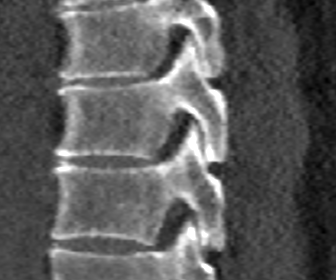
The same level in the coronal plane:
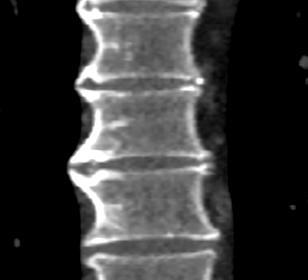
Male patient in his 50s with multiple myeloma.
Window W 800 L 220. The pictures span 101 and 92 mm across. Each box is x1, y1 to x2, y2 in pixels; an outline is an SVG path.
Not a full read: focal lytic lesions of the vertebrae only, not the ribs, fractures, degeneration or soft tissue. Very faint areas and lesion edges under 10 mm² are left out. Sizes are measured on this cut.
Sagittal and coronal CT close-ups of one vertebra, conventional image; unenhanced low-dose dual-energy scan.
The pictures show the thoracic spine.
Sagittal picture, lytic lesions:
No focal lytic lesion is marked on this image.
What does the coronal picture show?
No lytic lesion is recorded on this cut.